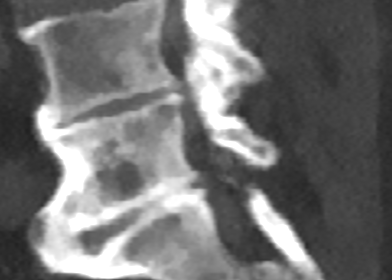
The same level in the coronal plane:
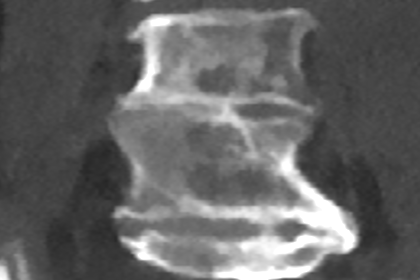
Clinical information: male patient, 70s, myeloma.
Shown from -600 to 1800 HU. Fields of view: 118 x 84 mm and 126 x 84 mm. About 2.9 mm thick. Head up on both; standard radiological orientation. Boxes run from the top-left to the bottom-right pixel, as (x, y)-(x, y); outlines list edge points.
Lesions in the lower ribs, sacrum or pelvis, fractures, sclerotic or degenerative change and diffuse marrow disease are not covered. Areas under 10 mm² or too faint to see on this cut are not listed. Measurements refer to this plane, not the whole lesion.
Spine CT, one level in sagittal and coronal reformats, 40 keV virtual monoenergetic image; non-contrast, dual-layer spectral CT.
Region: lumbar spine.
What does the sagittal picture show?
- 11 x 7 mm lytic lesion, outline (123, 161) (131, 163) (141, 179) (140, 186) (126, 198) (120, 192) (116, 179) (116, 166).
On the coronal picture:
11 x 7 mm lytic lesion, outline (220, 64) (229, 71) (221, 76) (216, 91) (204, 91) (196, 83) (200, 73) (204, 70) (210, 73).
11 x 9 mm lytic lesion, outline (246, 168) (252, 171) (262, 168) (269, 191) (256, 192) (249, 198) (242, 191) (243, 188) (236, 177) (240, 170).
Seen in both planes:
Sagittal (116, 161)-(141, 198) matches coronal (236, 168)-(269, 198); AP 8 mm, transverse 10 mm, craniocaudal 11 mm.